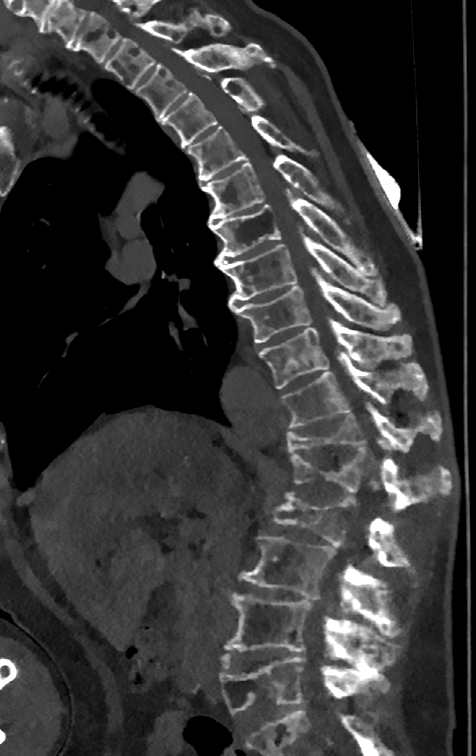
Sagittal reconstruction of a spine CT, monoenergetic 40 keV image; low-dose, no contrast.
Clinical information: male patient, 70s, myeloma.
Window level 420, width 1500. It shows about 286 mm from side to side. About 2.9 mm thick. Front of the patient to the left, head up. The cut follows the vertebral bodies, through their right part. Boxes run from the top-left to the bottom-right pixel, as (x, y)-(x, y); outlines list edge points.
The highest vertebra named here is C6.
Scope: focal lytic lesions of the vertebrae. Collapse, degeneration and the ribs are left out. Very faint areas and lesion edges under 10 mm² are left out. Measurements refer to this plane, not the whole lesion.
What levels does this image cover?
Vertebrae in view: C6 to L5.
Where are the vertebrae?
C6: (16, 0)-(55, 31)
C7: (47, 0)-(85, 47)
T1: (72, 0)-(160, 62)
T2: (105, 11)-(229, 88)
T3: (136, 43)-(271, 120)
T4: (162, 79)-(261, 146)
T5: (187, 116)-(298, 179)
T6: (201, 155)-(337, 222)
T7: (209, 200)-(376, 275)
T8: (214, 237)-(385, 302)
T9: (229, 269)-(399, 342)
T10: (259, 321)-(410, 388)
T11: (281, 353)-(428, 426)
T12: (288, 403)-(441, 451)
L1: (291, 447)-(450, 509)
L2: (274, 494)-(409, 566)
L3: (240, 538)-(399, 634)
L4: (224, 594)-(397, 672)
L5: (219, 658)-(389, 713)
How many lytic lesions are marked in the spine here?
20 lytic lesions.
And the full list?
Lytic lesion, 5 x 2 mm, at (61, 27)-(67, 32).
Lytic lesion, 14 x 6 mm, seen as 2 separate areas, of which the first was measured, (86, 27)-(103, 41) and (107, 30)-(114, 38).
Lytic lesion, 17 x 6 mm, seen as 2 separate areas, of which the first was measured, (112, 60)-(131, 84) and (123, 57)-(138, 73).
Lytic lesion, 7 x 5 mm, at (128, 48)-(138, 56).
Lytic lesion, 13 x 6 mm, at (149, 88)-(162, 107).
Lytic lesion, 5 x 3 mm, at (159, 69)-(164, 76).
Lytic lesion, 6 x 4 mm, at (166, 80)-(174, 86).
Lytic lesion, 11 x 9 mm, at (183, 120)-(198, 138).
Lytic lesion, 9 x 6 mm, at (228, 82)-(241, 93).
Lytic lesion, 7 x 4 mm, at (226, 148)-(233, 158).
Lytic lesion, 15 x 11 mm, at (221, 182)-(239, 203).
Lytic lesion, 27 x 14 mm, outline (266, 210) (272, 214) (272, 232) (264, 233) (255, 240) (252, 240) (249, 245) (244, 242) (237, 242) (235, 232) (239, 225) (246, 220) (261, 215).
Lytic lesion, 10 x 7 mm, seen as 2 separate areas, of which the first was measured, (245, 263)-(259, 274) and (254, 277)-(260, 282).
Lytic lesion, 6 x 4 mm, at (271, 260)-(279, 266).
Lytic lesion, 7 x 3 mm, at (283, 308)-(288, 318).
Lytic lesion, 15 x 6 mm, at (278, 507)-(301, 518).
Lytic lesion, 25 x 20 mm, seen as 2 separate areas, of which the first was measured, outline (285, 548) (289, 548) (294, 551) (292, 554) (292, 562) (289, 564) (289, 566) (282, 566) (280, 570) (282, 573) (299, 575) (298, 583) (267, 582) (266, 578) (273, 577) (277, 573) (275, 570) (269, 574) (266, 573) (268, 561) (275, 562) (276, 556) (282, 554) and (296, 554)-(304, 561).
Lytic lesion, 28 x 20 mm, outline (256, 604) (261, 606) (268, 605) (277, 610) (280, 625) (278, 625) (273, 618) (270, 618) (270, 630) (262, 639) (262, 642) (257, 643) (254, 641) (250, 645) (247, 645) (244, 640) (245, 628) (248, 626) (247, 619) (250, 616) (249, 610).
Lytic lesion, 20 x 16 mm, outline (246, 680) (252, 680) (257, 686) (257, 692) (253, 692) (250, 690) (246, 693) (246, 700) (243, 704) (239, 707) (233, 707) (229, 698) (229, 694) (225, 689) (225, 684) (229, 681) (236, 682).
Lytic lesion, 8 x 5 mm, at (288, 676)-(296, 688).